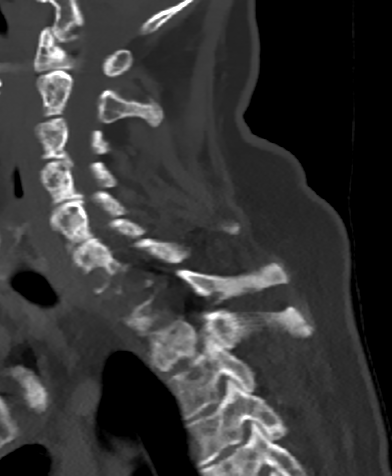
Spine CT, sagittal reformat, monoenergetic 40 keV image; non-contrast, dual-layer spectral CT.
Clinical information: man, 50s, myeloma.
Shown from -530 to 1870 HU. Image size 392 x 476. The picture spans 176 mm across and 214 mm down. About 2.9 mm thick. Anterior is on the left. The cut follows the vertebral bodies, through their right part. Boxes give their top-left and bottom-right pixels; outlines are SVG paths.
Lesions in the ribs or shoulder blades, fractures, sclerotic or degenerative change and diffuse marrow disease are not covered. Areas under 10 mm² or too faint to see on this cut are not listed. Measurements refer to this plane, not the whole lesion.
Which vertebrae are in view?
Levels shown: C1 to T5.
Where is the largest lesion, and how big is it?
Focal osteolytic lesion, 14 x 9 mm, seen as 3 separate areas, of which the first was measured, x1=87 y1=267 x2=118 y2=286, x1=132 y1=277 x2=143 y2=284 and x1=126 y1=288 x2=134 y2=299.
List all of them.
Focal osteolytic lesion, 5 x 2 mm, at x1=50 y1=175 x2=55 y2=186.
Focal osteolytic lesion, 5 x 3 mm, at x1=80 y1=254 x2=89 y2=261.
Focal osteolytic lesion, 14 x 9 mm, seen as 3 separate areas, of which the first was measured, x1=87 y1=267 x2=118 y2=286, x1=132 y1=277 x2=143 y2=284 and x1=126 y1=288 x2=134 y2=299.
Focal osteolytic lesion, 11 x 6 mm, seen as 2 separate areas, of which the first was measured, x1=187 y1=367 x2=211 y2=381 and x1=204 y1=360 x2=216 y2=369.
Focal osteolytic lesion, 5 x 3 mm, at x1=204 y1=427 x2=214 y2=434.